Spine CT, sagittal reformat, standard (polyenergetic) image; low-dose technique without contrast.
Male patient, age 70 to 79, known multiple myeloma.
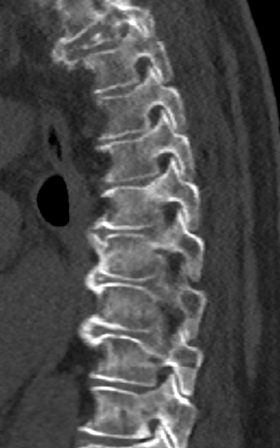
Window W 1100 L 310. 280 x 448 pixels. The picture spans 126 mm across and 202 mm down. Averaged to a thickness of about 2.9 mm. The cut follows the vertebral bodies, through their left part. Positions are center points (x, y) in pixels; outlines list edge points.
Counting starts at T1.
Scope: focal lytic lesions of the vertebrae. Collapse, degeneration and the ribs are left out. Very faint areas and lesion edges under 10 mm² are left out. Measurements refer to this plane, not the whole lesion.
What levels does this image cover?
Vertebrae in view: T1 to T11.
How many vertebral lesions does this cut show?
No lytic lesion was outlined on this cut.